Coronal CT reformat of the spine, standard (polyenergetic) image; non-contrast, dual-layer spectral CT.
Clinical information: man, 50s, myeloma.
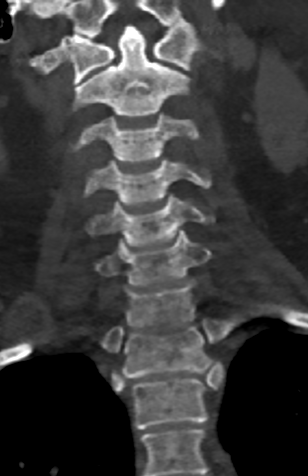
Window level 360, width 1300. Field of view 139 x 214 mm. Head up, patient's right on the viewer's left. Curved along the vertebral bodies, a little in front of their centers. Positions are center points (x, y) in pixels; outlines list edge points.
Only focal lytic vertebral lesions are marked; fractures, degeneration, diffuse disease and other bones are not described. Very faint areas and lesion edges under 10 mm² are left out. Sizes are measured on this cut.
Vertebrae in view: C1 to T3.
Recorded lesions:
Focal osteolytic lesion, 0.8 x 0.6 cm, at center (149, 226). 0.4 x 0.3 cm focal osteolytic lesion, at center (140, 392).
Summary: two focal osteolytic lesions. The largest measures 0.8 x 0.6 cm.